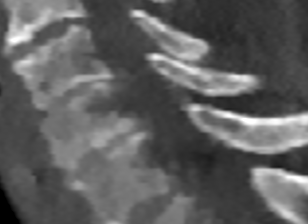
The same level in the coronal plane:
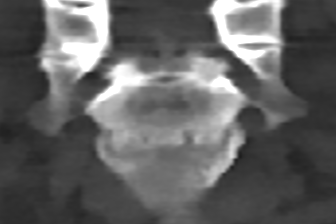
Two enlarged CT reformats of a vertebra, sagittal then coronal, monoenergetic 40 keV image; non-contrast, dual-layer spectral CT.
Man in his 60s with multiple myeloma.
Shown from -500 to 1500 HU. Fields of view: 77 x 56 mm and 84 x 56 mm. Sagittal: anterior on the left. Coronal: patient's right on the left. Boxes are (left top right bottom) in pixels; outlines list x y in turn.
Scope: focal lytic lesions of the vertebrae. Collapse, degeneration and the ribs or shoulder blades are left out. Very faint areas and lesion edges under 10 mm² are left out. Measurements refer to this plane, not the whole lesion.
The pictures show the cervical and thoracic spine.
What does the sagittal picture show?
[{"label": "osteolytic lesion", "size": "0.9 x 0.4 cm", "location": "outline (94 99 116 99 121 107 105 116 99 112 89 112 87 107)"}]
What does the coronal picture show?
[{"label": "osteolytic lesion", "size": "1.3 x 0.4 cm", "location": "outline (177 96 189 102 183 112 161 107 145 114 139 113 145 101 171 102)"}]
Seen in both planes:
Sagittal (87 99 121 116) matches coronal (139 96 189 114); AP 9 mm, transverse 13 mm, craniocaudal 5 mm.